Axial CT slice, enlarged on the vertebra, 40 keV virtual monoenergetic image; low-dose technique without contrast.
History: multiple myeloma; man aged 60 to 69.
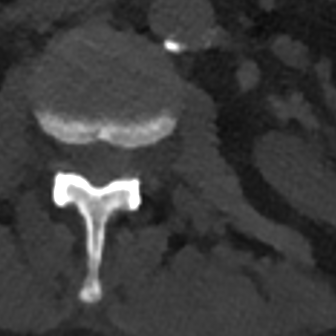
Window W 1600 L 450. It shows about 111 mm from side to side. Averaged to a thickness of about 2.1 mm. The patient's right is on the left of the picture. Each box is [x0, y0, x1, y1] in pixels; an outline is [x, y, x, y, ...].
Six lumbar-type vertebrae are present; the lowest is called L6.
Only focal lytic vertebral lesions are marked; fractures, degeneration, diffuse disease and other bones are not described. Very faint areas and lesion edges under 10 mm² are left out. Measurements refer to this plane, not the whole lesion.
Lumbar spine.
The slice passes through L2.
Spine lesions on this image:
No lytic lesion was outlined on this cut.